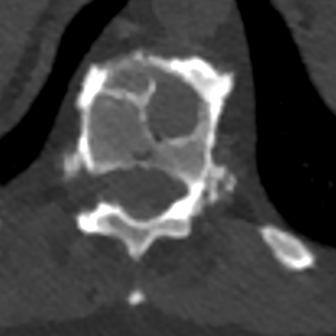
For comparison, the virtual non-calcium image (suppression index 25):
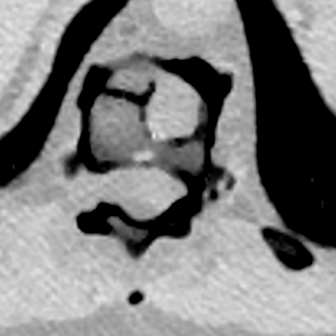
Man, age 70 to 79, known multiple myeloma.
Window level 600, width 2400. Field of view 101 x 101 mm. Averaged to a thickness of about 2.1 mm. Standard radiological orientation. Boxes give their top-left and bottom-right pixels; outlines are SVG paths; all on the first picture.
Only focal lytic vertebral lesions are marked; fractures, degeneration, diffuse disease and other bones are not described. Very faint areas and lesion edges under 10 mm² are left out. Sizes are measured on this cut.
First image: axial CT of the spine, zoomed in, monoenergetic 40 keV image; non-contrast, dual-layer spectral CT.
Thoracic spine.
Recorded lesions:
20 by 16 mm lytic lesion, at x1=146 y1=73 x2=200 y2=140.
Total: one lytic lesion.